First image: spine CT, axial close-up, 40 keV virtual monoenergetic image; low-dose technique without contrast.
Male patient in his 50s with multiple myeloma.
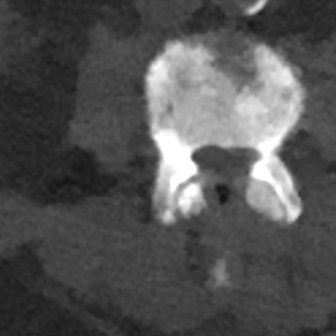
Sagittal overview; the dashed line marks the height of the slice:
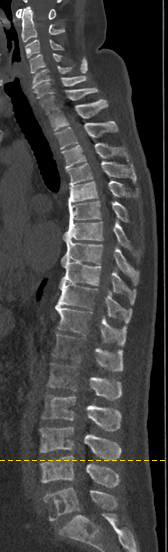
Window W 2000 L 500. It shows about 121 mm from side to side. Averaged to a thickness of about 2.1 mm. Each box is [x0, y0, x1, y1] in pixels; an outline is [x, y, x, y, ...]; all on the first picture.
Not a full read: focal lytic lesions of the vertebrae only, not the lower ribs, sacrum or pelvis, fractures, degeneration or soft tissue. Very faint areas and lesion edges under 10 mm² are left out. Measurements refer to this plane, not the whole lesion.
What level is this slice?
The slice cuts parts of L3 and L4.
The vertebra's cross-section is at [146, 40, 302, 223].
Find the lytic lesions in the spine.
No focal lytic lesion is marked on this image.